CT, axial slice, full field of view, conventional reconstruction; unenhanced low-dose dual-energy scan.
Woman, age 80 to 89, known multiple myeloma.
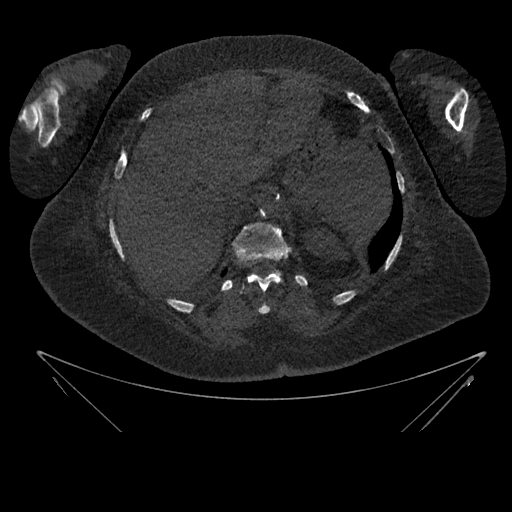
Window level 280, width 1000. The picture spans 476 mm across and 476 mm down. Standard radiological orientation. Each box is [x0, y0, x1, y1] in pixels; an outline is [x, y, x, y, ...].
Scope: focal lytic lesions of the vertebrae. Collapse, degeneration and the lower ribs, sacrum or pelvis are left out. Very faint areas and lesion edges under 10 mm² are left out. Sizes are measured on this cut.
The slice lies in the thoracic and lumbar spine.
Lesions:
No lytic lesion was outlined on this cut.